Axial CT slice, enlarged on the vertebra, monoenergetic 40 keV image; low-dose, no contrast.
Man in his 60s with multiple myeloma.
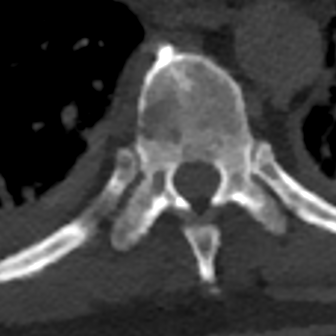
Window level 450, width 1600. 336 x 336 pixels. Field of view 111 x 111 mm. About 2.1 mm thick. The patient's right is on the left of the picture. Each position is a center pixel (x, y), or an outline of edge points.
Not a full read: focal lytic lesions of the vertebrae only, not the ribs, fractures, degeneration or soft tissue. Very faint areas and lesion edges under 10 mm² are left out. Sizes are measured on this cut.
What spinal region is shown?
The slice lies in the thoracic spine.
The slice cuts parts of T9 and T10.
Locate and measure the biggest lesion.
Lytic lesion, 1.7 x 0.8 cm, seen as 2 separate areas, of which the first was measured, outline (169, 97) (174, 97) (178, 101) (178, 107) (169, 111) (166, 119) (162, 120) (152, 131) (151, 137) (139, 134) (138, 128) (145, 125) (144, 110) (157, 100) (165, 100) and center (175, 136).
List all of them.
Lytic lesion, 1.7 x 0.8 cm, seen as 2 separate areas, of which the first was measured, outline (169, 97) (174, 97) (178, 101) (178, 107) (169, 111) (166, 119) (162, 120) (152, 131) (151, 137) (139, 134) (138, 128) (145, 125) (144, 110) (157, 100) (165, 100) and center (175, 136).
Lytic lesion, 0.6 x 0.3 cm, at center (158, 180).